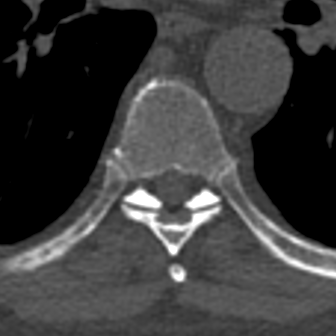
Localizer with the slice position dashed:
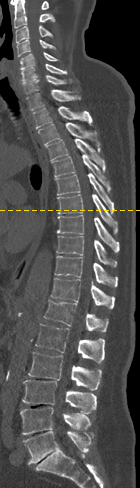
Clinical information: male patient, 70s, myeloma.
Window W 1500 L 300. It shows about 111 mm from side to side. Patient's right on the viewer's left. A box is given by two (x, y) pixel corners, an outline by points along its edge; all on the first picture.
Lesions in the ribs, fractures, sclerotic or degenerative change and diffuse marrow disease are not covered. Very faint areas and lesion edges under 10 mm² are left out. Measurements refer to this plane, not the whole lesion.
Top picture: axial CT of the spine, zoomed in, conventional image; non-contrast, dual-layer spectral CT.
Levels in the slice: T7 and T8.
The vertebra's cross-section is at (115, 77)-(227, 254).
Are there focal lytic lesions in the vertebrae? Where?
No focal lytic lesion is marked on this image.